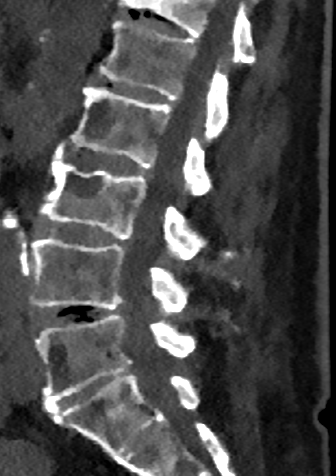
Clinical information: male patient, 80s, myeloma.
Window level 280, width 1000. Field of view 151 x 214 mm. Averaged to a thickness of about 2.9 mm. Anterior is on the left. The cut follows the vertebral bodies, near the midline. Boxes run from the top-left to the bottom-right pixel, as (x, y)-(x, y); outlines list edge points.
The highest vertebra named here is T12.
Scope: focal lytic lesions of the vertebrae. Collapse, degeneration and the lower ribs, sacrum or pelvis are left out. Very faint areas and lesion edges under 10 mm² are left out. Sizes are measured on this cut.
Sagittal reconstruction of a spine CT, virtual monoenergetic reconstruction at 40 keV; non-contrast, dual-layer spectral CT.
Levels shown: T12 to L5.
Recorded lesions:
[{"label": "lytic lesion", "size": "19 x 13 mm", "location": "outline (103, 99) (108, 101) (110, 108) (108, 115) (114, 119) (114, 122) (110, 124) (102, 138) (88, 138) (82, 132) (83, 127) (89, 118) (89, 108) (94, 103) (99, 103)"},
{"label": "lytic lesion", "size": "18 x 11 mm", "location": "outline (69, 173) (79, 175) (83, 178) (90, 178) (97, 175) (101, 177) (101, 187) (88, 198) (79, 197) (73, 193) (64, 191) (65, 180)"},
{"label": "lytic lesion", "size": "14 x 9 mm", "location": "outline (51, 344) (62, 344) (67, 354) (64, 360) (66, 366) (62, 366) (59, 369) (59, 372) (55, 374) (52, 372) (52, 364) (48, 362) (48, 349)"}]